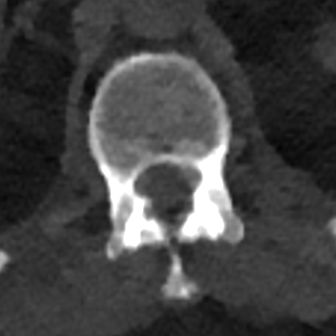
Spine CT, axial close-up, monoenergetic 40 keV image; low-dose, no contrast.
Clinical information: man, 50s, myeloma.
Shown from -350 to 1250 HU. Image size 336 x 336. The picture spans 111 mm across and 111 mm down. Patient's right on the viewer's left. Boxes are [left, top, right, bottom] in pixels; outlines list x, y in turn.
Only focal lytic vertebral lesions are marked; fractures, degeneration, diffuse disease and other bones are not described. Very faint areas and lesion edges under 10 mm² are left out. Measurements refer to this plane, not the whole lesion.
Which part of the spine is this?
Thoracic and lumbar spine.
The vertebra's cross-section is at [90, 54, 243, 257].
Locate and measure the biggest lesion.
No lytic lesion is recorded on this cut.